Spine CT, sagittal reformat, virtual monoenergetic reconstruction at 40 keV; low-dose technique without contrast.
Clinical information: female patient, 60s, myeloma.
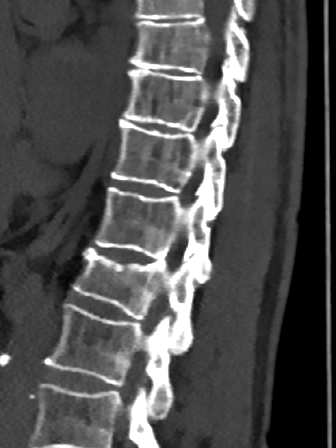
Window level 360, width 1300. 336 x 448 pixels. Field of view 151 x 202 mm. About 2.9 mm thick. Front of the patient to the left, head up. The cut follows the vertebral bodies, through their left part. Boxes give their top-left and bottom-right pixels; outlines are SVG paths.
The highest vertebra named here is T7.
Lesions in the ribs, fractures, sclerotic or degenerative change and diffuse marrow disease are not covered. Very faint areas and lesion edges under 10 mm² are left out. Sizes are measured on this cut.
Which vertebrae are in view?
Vertebrae in view: T7 to L2.
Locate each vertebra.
T7: x1=137 y1=0 x2=253 y2=19
T8: x1=130 y1=14 x2=248 y2=80
T9: x1=124 y1=64 x2=240 y2=147
T10: x1=111 y1=121 x2=224 y2=218
T11: x1=95 y1=187 x2=210 y2=281
T12: x1=74 y1=249 x2=196 y2=353
L1: x1=46 y1=305 x2=172 y2=418
L2: x1=30 y1=384 x2=159 y2=447
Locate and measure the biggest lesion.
Osteolytic lesion, 15 x 9 mm, seen as 2 separate areas, of which the first was measured, outline M183 137L190 143V153L186 167L180 169L177 161L168 160L171 158V153L176 140Z and outline M157 142H160L162 145V159L158 162L159 165L157 167L156 176L148 177L149 172L146 170L148 166L147 163L148 161H154L156 159L152 156V148Z.
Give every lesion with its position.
Osteolytic lesion, 8 x 5 mm, at x1=145 y1=47 x2=159 y2=60.
Osteolytic lesion, 8 x 4 mm, at x1=152 y1=96 x2=161 y2=114.
Osteolytic lesion, 10 x 6 mm, at x1=167 y1=81 x2=181 y2=102.
Osteolytic lesion, 15 x 9 mm, seen as 2 separate areas, of which the first was measured, outline M183 137L190 143V153L186 167L180 169L177 161L168 160L171 158V153L176 140Z and outline M157 142H160L162 145V159L158 162L159 165L157 167L156 176L148 177L149 172L146 170L148 166L147 163L148 161H154L156 159L152 156V148Z.
Osteolytic lesion, 7 x 4 mm, seen as 2 separate areas, of which the first was measured, x1=113 y1=211 x2=127 y2=220 and x1=123 y1=200 x2=133 y2=206.
Osteolytic lesion, 10 x 5 mm, seen as 2 separate areas, of which the first was measured, x1=67 y1=335 x2=77 y2=354 and x1=83 y1=335 x2=96 y2=347.